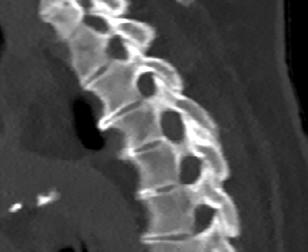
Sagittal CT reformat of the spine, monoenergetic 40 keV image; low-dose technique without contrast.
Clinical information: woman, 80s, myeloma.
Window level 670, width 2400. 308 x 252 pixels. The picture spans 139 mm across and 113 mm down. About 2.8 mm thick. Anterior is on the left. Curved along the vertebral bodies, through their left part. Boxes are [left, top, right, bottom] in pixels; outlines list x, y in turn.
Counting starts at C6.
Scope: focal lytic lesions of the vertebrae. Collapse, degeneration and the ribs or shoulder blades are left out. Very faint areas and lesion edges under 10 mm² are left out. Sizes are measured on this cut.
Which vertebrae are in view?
Levels shown: C6 to T6.
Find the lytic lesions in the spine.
No lytic lesion is recorded on this cut.